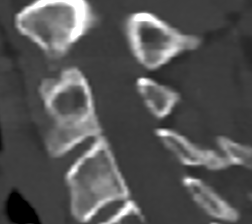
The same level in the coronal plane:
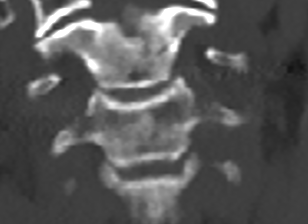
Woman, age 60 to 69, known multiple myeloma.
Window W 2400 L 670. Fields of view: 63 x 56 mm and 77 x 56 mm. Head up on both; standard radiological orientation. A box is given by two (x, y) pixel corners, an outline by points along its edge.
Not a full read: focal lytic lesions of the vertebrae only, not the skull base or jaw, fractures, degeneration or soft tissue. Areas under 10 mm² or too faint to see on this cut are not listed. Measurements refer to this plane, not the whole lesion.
Spine CT, one level in sagittal and coronal reformats, 40 keV virtual monoenergetic image; low-dose, no contrast.
Cervical spine.
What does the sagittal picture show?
Lytic lesion, 8 x 6 mm, at (55, 88)-(83, 113).
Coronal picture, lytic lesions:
7 x 6 mm lytic lesion, at (152, 98)-(180, 122).
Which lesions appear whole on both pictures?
Sagittal (55, 88)-(83, 113) matches coronal (152, 98)-(180, 122); AP 7 mm, transverse 7 mm, craniocaudal 6 mm.